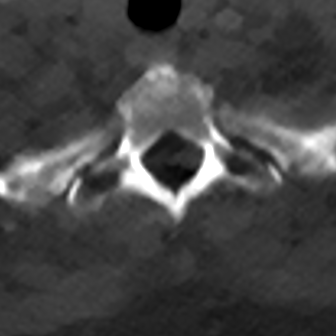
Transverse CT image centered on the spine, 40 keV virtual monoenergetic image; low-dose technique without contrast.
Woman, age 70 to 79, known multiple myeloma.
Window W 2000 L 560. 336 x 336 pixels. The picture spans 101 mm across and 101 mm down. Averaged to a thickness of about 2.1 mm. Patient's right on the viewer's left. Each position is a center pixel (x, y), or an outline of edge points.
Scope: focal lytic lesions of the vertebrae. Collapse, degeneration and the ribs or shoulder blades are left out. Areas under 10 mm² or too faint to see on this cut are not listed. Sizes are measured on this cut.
Region: cervical and thoracic spine.
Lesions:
No focal lytic lesion is marked on this image.